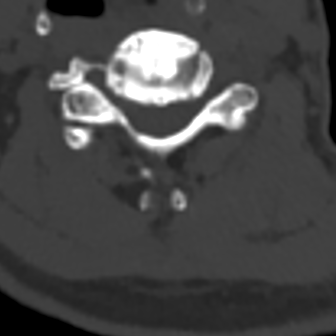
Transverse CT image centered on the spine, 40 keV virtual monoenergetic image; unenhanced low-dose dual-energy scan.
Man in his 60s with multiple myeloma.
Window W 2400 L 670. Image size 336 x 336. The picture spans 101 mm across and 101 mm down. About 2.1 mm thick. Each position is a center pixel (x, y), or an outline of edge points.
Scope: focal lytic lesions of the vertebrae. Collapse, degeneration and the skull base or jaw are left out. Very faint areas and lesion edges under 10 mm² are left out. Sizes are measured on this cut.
The slice lies in the cervical spine.
The slice cuts parts of C5 and C6.
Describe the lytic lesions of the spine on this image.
No focal lytic lesion is marked on this image.